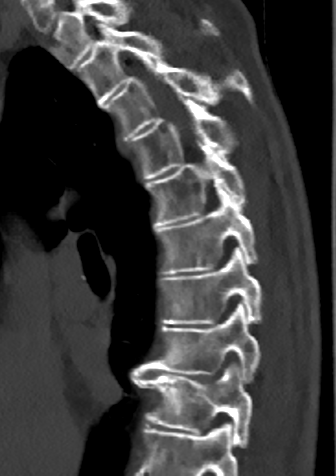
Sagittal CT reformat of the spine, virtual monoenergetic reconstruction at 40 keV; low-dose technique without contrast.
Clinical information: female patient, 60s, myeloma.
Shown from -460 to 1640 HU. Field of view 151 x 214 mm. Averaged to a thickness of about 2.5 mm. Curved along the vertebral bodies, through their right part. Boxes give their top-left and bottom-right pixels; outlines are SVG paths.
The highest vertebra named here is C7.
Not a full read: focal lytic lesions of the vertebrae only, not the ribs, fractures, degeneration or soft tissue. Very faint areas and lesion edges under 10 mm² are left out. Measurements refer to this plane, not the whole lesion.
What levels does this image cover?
Vertebrae in view: C7 to T10.
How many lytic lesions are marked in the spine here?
Five focal osteolytic lesions.
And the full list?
Focal osteolytic lesion, 7 mm, at x1=182 y1=79 x2=194 y2=91.
Focal osteolytic lesion, 15 mm, outline M152 136L157 141L159 149L165 151L167 154V159L164 164L152 161L151 151L149 147L144 144V139Z.
Focal osteolytic lesion, 9 mm, seen as 2 separate areas, of which the first was measured, x1=177 y1=182 x2=187 y2=200 and x1=193 y1=183 x2=200 y2=191.
Focal osteolytic lesion, 8 mm, at x1=193 y1=358 x2=209 y2=368.
Focal osteolytic lesion, 8 mm, at x1=193 y1=413 x2=207 y2=425.